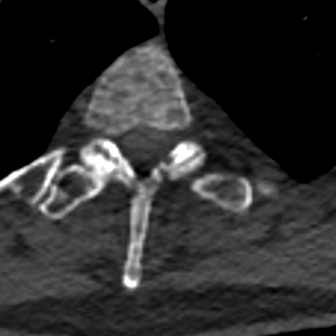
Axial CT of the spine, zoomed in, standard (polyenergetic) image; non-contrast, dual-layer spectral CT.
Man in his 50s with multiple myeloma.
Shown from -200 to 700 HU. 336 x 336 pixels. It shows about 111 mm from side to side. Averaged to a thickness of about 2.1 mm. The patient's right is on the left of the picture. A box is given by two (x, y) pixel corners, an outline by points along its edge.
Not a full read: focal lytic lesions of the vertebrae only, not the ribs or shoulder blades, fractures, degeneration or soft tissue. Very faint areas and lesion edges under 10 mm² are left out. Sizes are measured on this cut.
Region: thoracic spine.
Recorded lesions:
[{"label": "lytic lesion", "size": "6 by 3 mm", "location": "(111, 92)-(126, 102)"}]